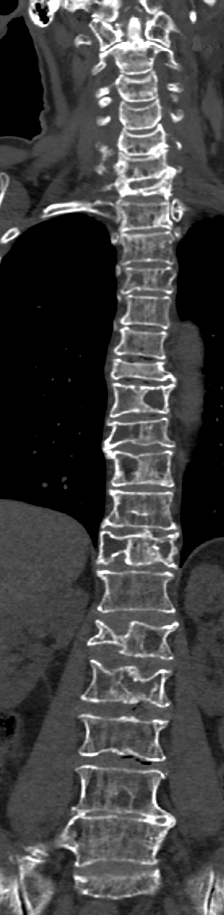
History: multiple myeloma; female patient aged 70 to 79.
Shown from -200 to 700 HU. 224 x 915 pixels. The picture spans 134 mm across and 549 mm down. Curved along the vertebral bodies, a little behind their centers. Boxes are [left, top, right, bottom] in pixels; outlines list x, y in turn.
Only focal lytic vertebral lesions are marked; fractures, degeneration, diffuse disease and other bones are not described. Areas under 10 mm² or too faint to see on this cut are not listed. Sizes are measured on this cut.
Coronal reconstruction of a spine CT, conventional image; unenhanced low-dose dual-energy scan.
Vertebrae in view: C1 to L5.
Recorded lesions:
7 by 6 mm osteolytic lesion, at [152, 27, 163, 36].
6 by 5 mm osteolytic lesion, at [146, 49, 153, 57].
8 by 5 mm osteolytic lesion, at [129, 84, 142, 92].
10 by 3 mm osteolytic lesion, at [129, 146, 145, 151].
11 by 5 mm osteolytic lesion, in 2 parts (size of the first), [126, 162, 138, 176] and [142, 169, 147, 174].
4 by 3 mm osteolytic lesion, at [130, 219, 136, 224].
6 by 4 mm osteolytic lesion, in 2 parts (size of the first), [153, 248, 159, 256] and [163, 251, 170, 258].
9 by 6 mm osteolytic lesion, at [130, 274, 142, 284].
11 by 7 mm osteolytic lesion, at [158, 271, 171, 285].
6 by 3 mm osteolytic lesion, at [128, 337, 132, 346].
13 by 11 mm osteolytic lesion, in 2 parts (size of the first), [143, 390, 163, 408] and [119, 390, 130, 401].
20 by 10 mm osteolytic lesion, at [111, 424, 139, 443].
10 by 5 mm osteolytic lesion, at [153, 423, 162, 439].
18 by 11 mm osteolytic lesion, at [117, 454, 136, 481].
11 by 7 mm osteolytic lesion, at [156, 459, 167, 476].
13 by 6 mm osteolytic lesion, in 2 parts (size of the first), [117, 496, 127, 517] and [129, 515, 135, 522].
15 by 12 mm osteolytic lesion, in 2 parts (size of the first), [104, 535, 124, 558] and [158, 542, 170, 557].
10 by 5 mm osteolytic lesion, at [116, 595, 129, 603].
8 by 6 mm osteolytic lesion, at [121, 576, 130, 589].
4 by 3 mm osteolytic lesion, at [106, 634, 111, 639].
14 by 11 mm osteolytic lesion, at [143, 630, 160, 652].
16 by 9 mm osteolytic lesion, at [96, 672, 110, 697].
24 by 13 mm osteolytic lesion, outline [124, 673, 127, 673, 134, 682, 148, 682, 159, 674, 160, 680, 158, 683, 155, 682, 153, 684, 148, 694, 143, 692, 134, 693, 130, 691, 122, 683, 121, 680, 124, 677].
16 by 6 mm osteolytic lesion, in 3 parts (size of the first), [91, 724, 101, 749], [136, 729, 146, 739] and [106, 741, 119, 747].
21 by 11 mm osteolytic lesion, in 5 parts (size of the first), [133, 775, 150, 809], [83, 771, 97, 806], [112, 791, 129, 806], [96, 790, 105, 804] and [103, 775, 107, 783].
13 by 8 mm osteolytic lesion, at [70, 819, 82, 840].
9 by 4 mm osteolytic lesion, at [78, 850, 91, 856].